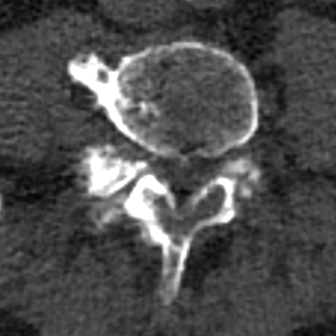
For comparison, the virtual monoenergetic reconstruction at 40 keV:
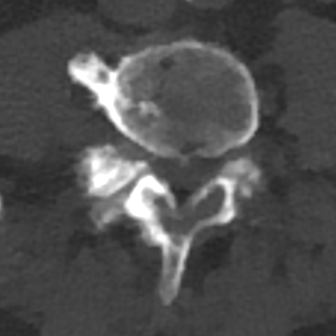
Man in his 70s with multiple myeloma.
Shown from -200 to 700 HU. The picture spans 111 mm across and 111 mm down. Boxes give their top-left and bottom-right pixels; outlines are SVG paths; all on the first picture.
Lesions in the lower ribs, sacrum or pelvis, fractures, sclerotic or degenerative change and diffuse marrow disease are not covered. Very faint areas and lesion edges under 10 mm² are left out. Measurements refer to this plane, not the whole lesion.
Top picture: axial CT slice, enlarged on the vertebra, conventional reconstruction; low-dose technique without contrast.
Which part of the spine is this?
Lumbar spine.
The slice cuts parts of L4 and L5.
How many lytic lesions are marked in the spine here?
One focal osteolytic lesion.
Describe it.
Focal osteolytic lesion, 0.4 x 0.4 cm, at x1=160 y1=57 x2=173 y2=70.